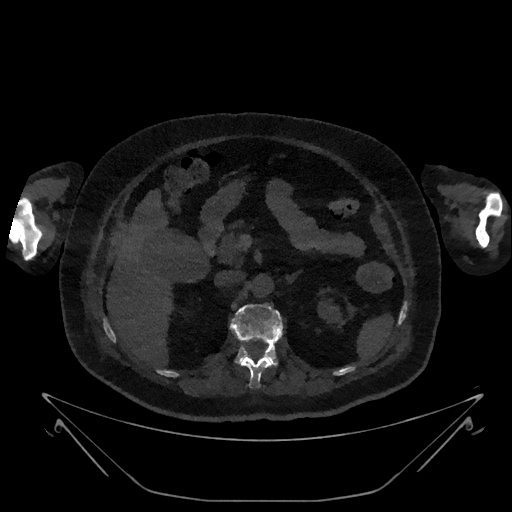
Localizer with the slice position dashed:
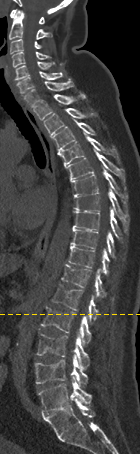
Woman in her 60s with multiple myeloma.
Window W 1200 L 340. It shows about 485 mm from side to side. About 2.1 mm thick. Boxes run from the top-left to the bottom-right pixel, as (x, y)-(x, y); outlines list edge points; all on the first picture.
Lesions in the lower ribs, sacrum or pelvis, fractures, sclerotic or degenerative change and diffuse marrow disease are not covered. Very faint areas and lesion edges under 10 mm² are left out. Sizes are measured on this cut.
First image: axial CT slice of the trunk, 40 keV virtual monoenergetic image; low-dose technique without contrast.
Levels in the slice: T12 and L1.
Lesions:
No lytic lesion was outlined on this cut.